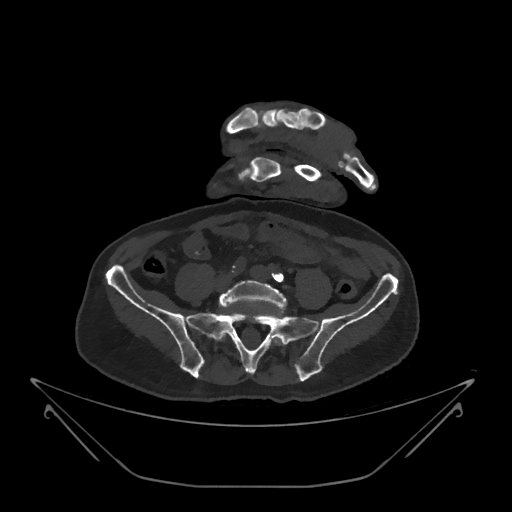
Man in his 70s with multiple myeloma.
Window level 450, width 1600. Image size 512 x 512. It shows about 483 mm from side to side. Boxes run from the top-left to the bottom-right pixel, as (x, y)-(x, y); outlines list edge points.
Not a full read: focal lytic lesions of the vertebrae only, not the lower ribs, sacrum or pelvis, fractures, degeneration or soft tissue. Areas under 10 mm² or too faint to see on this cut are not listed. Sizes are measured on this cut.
Transverse CT image of the body, virtual monoenergetic reconstruction at 40 keV; unenhanced low-dose dual-energy scan.
The slice lies in the lumbar spine.
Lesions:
No lytic lesion is recorded on this cut.